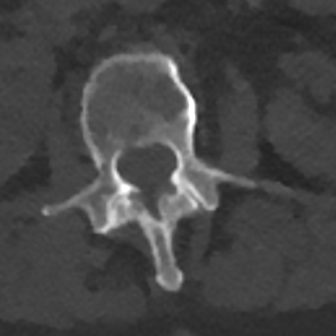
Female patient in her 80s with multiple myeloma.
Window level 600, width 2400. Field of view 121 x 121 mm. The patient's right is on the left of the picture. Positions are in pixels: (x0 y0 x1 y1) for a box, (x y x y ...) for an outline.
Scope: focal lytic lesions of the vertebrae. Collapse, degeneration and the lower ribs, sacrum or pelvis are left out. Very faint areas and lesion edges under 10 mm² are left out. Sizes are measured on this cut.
Transverse CT image centered on the spine, monoenergetic 40 keV image; non-contrast, dual-layer spectral CT.
Lumbar spine.
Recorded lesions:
- Lytic lesion, 16 by 14 mm, at (145 78 183 121).